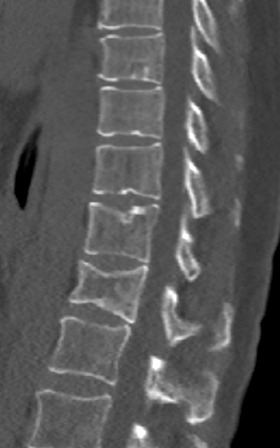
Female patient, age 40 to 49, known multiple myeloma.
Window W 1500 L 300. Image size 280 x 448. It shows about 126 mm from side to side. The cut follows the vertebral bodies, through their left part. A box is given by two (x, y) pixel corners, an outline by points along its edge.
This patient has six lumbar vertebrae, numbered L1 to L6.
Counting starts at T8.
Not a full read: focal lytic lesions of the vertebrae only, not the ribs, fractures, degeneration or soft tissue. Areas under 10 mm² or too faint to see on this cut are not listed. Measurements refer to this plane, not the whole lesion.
Sagittal CT reformat of the spine, conventional reconstruction; unenhanced low-dose dual-energy scan.
Levels shown: T8 to L3.
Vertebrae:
T8: (98, 0)-(217, 46); T9: (98, 31)-(214, 97); T10: (98, 86)-(208, 150); T11: (92, 144)-(239, 224); T12: (83, 201)-(199, 280); L1: (69, 261)-(232, 350); L2: (48, 317)-(218, 424); L3: (27, 389)-(206, 447)
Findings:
- 7 by 3 mm osteolytic lesion, at (105, 152)-(112, 166).